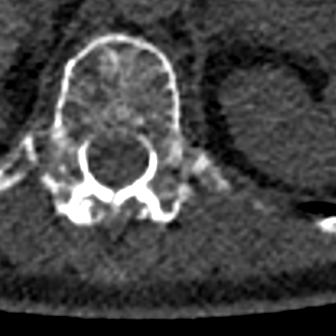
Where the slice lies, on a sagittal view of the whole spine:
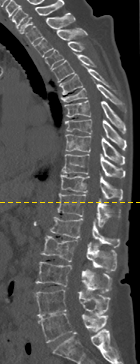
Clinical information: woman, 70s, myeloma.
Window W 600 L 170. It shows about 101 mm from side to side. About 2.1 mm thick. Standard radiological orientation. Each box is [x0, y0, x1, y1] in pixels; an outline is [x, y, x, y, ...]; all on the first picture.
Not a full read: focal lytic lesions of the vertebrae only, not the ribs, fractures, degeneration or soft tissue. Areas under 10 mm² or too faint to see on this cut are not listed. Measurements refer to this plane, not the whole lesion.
First image: transverse CT image centered on the spine, standard (polyenergetic) image; non-contrast, dual-layer spectral CT.
Level: T12.
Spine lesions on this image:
| Finding | Size | Location |
|---|---|---|
| focal osteolytic lesion | 12 by 6 mm | [62, 102, 86, 140] |
| focal osteolytic lesion | 9 by 7 mm | in 2 parts (size of the first), [75, 56, 100, 81] and [91, 89, 106, 106] |
| focal osteolytic lesion | 7 by 4 mm | [150, 72, 168, 88] |